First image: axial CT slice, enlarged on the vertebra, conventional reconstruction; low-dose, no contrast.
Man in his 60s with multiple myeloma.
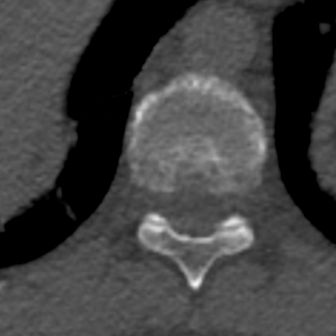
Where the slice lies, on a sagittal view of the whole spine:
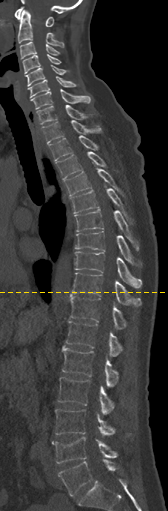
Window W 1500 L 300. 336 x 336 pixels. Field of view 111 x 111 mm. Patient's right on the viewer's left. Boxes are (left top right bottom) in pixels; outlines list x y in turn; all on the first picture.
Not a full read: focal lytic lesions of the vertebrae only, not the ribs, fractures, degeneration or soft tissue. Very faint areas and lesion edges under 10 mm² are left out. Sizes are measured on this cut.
Levels in the slice: T10 and T11.
The vertebra's cross-section is at (128 75 267 288).
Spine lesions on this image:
No lytic lesion was outlined on this cut.